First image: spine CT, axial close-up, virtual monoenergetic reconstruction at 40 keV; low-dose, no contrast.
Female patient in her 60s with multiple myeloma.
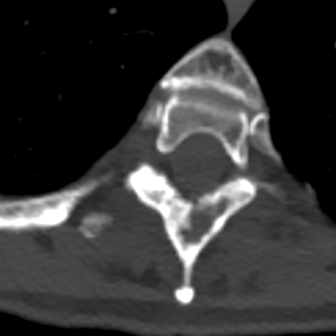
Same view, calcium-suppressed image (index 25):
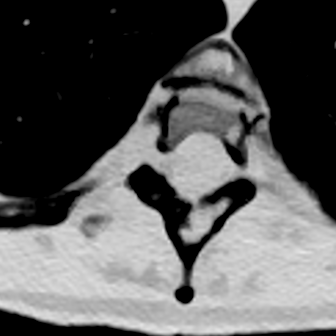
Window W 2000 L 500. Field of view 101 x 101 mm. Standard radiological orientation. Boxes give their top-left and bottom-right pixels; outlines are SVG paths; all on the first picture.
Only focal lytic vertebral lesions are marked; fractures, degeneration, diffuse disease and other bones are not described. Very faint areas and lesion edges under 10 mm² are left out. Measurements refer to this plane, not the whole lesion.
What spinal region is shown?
Thoracic spine.
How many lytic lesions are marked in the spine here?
Two osteolytic lesions.
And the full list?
9 mm osteolytic lesion, at x1=205 y1=52 x2=230 y2=70.
16 mm osteolytic lesion, outline M223 201L224 209L211 219L208 227L199 236L193 239L185 236V229L190 224L193 213L214 209Z.